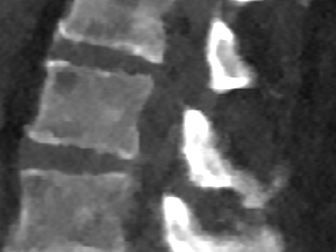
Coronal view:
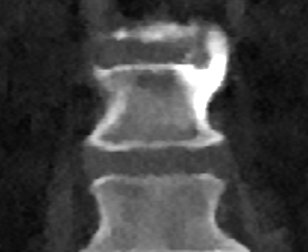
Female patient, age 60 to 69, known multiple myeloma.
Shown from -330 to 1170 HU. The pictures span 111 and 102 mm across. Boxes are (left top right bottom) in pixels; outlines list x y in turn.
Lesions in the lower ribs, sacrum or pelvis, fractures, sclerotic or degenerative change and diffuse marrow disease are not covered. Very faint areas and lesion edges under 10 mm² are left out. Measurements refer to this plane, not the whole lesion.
Sagittal and coronal CT close-ups of one vertebra, virtual monoenergetic reconstruction at 40 keV; low-dose, no contrast.
Lumbar spine.
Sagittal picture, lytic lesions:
- Focal osteolytic lesion, partly visible, at (112 0 136 7).
- Focal osteolytic lesion, 9 x 7 mm, at (53 72 78 92).
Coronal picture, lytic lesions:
- Focal osteolytic lesion, 15 x 9 mm, at (136 70 180 96).
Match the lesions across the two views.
The lesion at (53 72 78 92) (sagittal) is the one at (136 70 180 96) (coronal): 8 mm front to back, 15 mm side to side, 9 mm tall.